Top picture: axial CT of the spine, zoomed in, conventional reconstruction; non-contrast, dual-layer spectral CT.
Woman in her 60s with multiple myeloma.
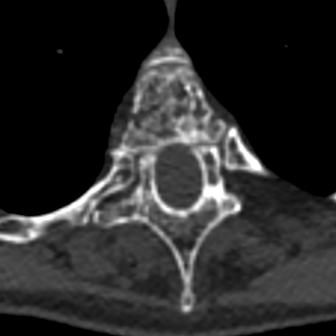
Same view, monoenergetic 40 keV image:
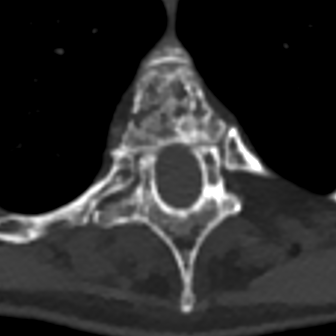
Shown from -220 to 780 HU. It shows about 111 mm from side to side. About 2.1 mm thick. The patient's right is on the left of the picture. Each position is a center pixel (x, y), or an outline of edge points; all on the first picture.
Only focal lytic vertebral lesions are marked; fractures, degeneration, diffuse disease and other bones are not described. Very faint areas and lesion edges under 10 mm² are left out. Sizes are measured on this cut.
The slice lies in the thoracic spine.
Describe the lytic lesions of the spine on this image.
Lytic lesion, 10 by 4 mm, seen as 3 separate areas, of which the first was measured, center (145, 115), center (180, 91) and center (198, 108).
Lytic lesion, 6 by 3 mm, at center (183, 243).